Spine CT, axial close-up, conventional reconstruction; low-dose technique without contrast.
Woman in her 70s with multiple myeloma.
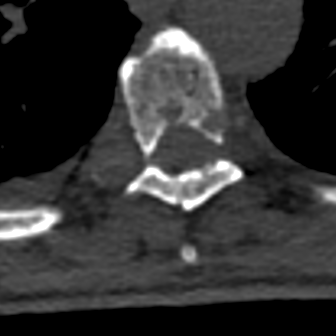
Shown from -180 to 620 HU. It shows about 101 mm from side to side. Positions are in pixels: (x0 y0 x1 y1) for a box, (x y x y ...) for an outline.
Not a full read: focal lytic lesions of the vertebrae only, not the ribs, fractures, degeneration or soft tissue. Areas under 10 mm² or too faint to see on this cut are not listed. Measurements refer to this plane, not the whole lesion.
The slice lies in the thoracic spine.
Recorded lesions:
- 7 mm lytic lesion, at (160 100 181 122).
- 7 mm lytic lesion, at (202 110 220 131).